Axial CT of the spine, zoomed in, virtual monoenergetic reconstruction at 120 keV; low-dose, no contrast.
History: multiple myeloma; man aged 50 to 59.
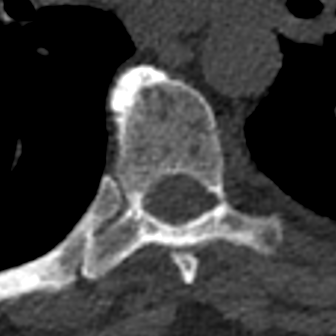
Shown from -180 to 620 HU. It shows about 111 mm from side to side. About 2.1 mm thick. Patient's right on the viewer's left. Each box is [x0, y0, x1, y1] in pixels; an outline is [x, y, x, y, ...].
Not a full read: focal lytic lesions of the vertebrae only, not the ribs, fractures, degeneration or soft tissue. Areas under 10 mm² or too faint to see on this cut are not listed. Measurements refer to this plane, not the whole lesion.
Region: thoracic spine.
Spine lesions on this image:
5 x 3 mm osteolytic lesion, at [135, 145, 147, 157]. 7 x 3 mm osteolytic lesion, at [158, 87, 174, 105]. Osteolytic lesion, 5 x 5 mm, at [191, 118, 205, 132].
Summary: three osteolytic lesions. Largest: 7 x 3 mm.